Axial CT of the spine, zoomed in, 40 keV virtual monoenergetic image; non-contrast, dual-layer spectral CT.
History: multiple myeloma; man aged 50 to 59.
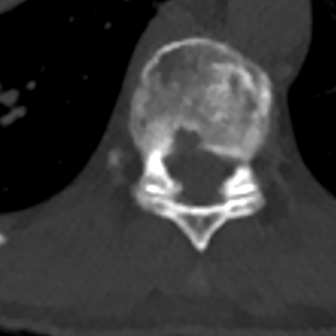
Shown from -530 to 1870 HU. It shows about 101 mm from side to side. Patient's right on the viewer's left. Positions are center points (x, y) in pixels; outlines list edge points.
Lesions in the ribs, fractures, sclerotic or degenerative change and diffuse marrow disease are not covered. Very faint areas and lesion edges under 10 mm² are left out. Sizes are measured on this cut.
Thoracic spine.
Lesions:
[{"label": "focal osteolytic lesion", "size": "12 x 9 mm", "location": "center (170, 65)"}]